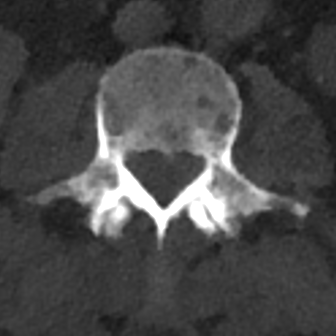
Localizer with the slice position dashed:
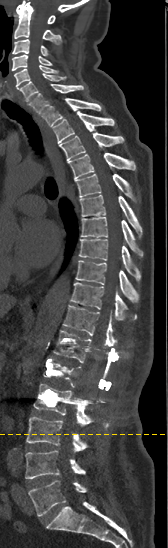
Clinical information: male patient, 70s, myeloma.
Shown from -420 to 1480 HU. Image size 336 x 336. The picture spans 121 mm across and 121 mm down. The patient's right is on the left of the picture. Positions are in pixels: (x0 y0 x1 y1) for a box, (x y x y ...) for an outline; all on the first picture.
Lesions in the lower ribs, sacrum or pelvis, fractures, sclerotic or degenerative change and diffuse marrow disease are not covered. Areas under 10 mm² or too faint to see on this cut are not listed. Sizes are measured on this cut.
Top picture: spine CT, axial close-up, 40 keV virtual monoenergetic image; non-contrast, dual-layer spectral CT.
The slice cuts parts of L2 and L3.
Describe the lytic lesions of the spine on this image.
Focal lytic lesion, 7 x 6 mm, at (215 113 232 130).
Summary: one focal lytic lesion.